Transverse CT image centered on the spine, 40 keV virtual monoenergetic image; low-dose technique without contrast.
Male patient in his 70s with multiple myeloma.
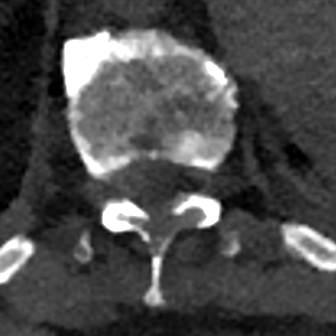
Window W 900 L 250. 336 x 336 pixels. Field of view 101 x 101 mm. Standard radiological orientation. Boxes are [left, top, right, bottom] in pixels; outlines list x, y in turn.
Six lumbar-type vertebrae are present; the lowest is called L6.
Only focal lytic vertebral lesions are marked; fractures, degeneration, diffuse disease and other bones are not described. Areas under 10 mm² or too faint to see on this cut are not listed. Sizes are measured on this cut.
Thoracic spine.
Findings:
11 by 10 mm lytic lesion, outline [145, 117, 154, 118, 155, 131, 161, 130, 162, 149, 138, 149, 130, 142, 131, 137, 145, 132].
8 by 6 mm lytic lesion, outline [179, 95, 186, 95, 200, 103, 193, 116, 186, 116, 176, 106].